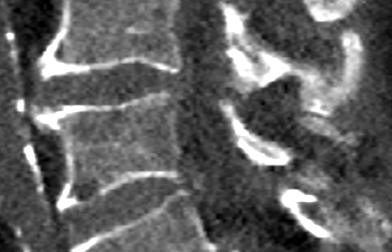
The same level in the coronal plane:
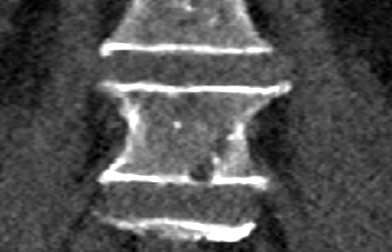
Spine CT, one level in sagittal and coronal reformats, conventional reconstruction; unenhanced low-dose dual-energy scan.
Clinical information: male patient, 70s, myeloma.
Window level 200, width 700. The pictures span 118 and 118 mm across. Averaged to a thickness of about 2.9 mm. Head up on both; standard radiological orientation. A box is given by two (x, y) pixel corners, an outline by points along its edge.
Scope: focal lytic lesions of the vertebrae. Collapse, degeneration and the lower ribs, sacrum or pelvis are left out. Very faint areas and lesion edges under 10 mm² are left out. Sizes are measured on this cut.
Region: lumbar spine.
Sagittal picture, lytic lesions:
| Label | Size on this cut | Position |
|---|---|---|
| osteolytic lesion | 7 x 5 mm | (75, 182)-(95, 200) |
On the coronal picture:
| Finding | Size | Location |
|---|---|---|
| osteolytic lesion | 7 x 4 mm | (191, 163)-(209, 180) |
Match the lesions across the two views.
The lesion at (75, 182)-(95, 200) (sagittal) is the one at (191, 163)-(209, 180) (coronal): 6 mm front to back, 6 mm side to side, 6 mm tall.